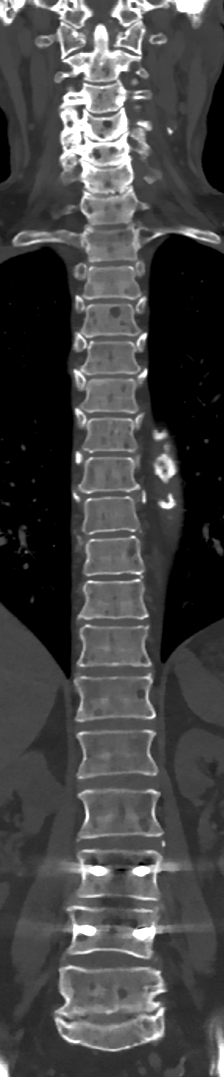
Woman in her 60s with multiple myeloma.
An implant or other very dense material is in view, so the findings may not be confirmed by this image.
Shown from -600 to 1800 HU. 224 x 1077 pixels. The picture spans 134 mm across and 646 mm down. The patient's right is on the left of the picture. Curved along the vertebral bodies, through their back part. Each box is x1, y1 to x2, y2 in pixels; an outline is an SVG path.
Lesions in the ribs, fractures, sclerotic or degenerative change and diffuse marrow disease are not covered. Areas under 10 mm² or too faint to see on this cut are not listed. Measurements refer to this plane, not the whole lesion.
Spine CT, coronal reformat, 40 keV virtual monoenergetic image; low-dose technique without contrast.
Vertebrae in view: C1 to L5.
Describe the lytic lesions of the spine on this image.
| Finding | Size | Location |
|---|---|---|
| lytic lesion | 6 x 5 mm | x1=103 y1=120 x2=111 y2=129 |
| lytic lesion | 6 x 5 mm | x1=91 y1=149 x2=100 y2=158 |
| lytic lesion | 5 x 4 mm | x1=104 y1=180 x2=111 y2=187 |
| lytic lesion | 7 x 6 mm | x1=109 y1=307 x2=120 y2=317 |
| lytic lesion | 9 x 5 mm | x1=128 y1=542 x2=135 y2=555 |
| lytic lesion | 10 x 7 mm | x1=86 y1=687 x2=99 y2=698 |
| lytic lesion | 5 x 3 mm | x1=94 y1=710 x2=100 y2=715 |
| lytic lesion | 6 x 5 mm | x1=137 y1=690 x2=144 y2=697 |
| lytic lesion | 11 x 7 mm | x1=139 y1=814 x2=150 y2=831 |
| lytic lesion | 4 x 3 mm | x1=75 y1=911 x2=80 y2=917 |
| lytic lesion | 5 x 3 mm | x1=78 y1=936 x2=86 y2=940 |
| lytic lesion | 7 x 6 mm | x1=117 y1=988 x2=127 y2=997 |